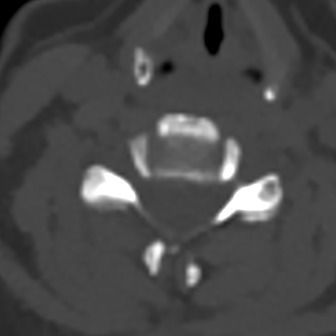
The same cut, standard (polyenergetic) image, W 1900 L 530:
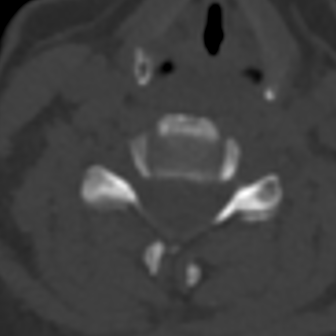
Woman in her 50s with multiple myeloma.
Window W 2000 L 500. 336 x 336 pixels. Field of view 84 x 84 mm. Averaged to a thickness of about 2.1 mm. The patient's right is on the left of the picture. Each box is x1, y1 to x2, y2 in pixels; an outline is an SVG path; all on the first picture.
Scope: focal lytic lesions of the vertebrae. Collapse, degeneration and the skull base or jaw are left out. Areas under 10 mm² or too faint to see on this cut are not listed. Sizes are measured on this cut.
First image: axial CT slice, enlarged on the vertebra, monoenergetic 40 keV image; unenhanced low-dose dual-energy scan.
The slice lies in the cervical spine.
Spine lesions on this image:
No lytic lesion was outlined on this cut.